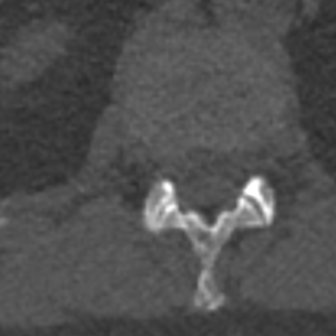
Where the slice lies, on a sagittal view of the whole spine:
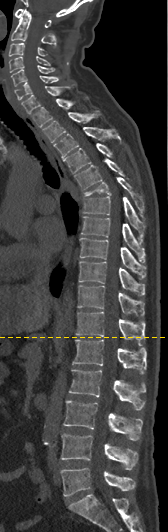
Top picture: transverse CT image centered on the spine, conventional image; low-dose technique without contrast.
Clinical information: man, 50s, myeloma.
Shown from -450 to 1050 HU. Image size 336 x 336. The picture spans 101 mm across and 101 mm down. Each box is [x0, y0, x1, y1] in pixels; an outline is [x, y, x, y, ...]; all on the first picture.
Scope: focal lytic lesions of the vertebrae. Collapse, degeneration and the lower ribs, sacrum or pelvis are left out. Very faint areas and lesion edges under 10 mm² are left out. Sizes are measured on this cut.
The slice cuts parts of T12 and L1.
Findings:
No lytic lesion is recorded on this cut.